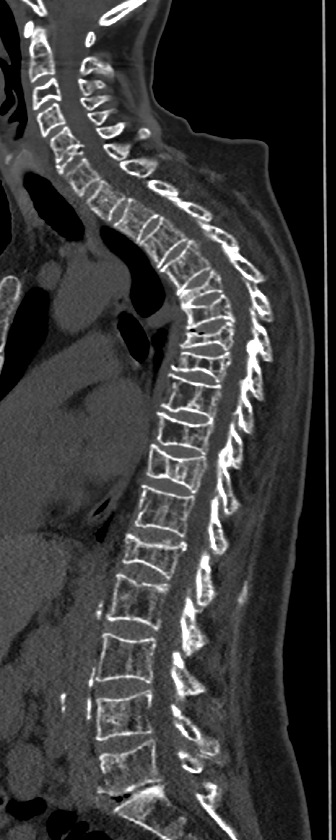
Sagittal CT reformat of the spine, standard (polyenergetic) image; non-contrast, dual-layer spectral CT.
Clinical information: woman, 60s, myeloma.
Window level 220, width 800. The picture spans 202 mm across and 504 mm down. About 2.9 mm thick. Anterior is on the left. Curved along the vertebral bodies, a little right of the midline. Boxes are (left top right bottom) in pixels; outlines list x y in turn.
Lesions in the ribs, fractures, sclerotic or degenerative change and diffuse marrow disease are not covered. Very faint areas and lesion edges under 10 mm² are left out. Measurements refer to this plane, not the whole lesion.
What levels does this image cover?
Levels shown: C1 to L5.
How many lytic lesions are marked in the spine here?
21 focal osteolytic lesions.
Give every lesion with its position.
Focal osteolytic lesion, 9 x 7 mm, seen as 2 separate areas, of which the first was measured, (36 56 48 67) and (36 46 44 54).
Focal osteolytic lesion, 14 x 6 mm, at (37 85 56 100); about -10 HU inside.
Focal osteolytic lesion, 8 x 5 mm, seen as 2 separate areas, of which the first was measured, (83 168 91 180) and (73 174 79 180).
Focal osteolytic lesion, 6 x 4 mm, at (92 198 98 206).
Focal osteolytic lesion, 6 x 3 mm, at (134 213 142 219).
Focal osteolytic lesion, 7 x 4 mm, seen as 2 separate areas, of which the first was measured, (164 229 173 236) and (156 248 162 257).
Focal osteolytic lesion, 12 x 6 mm, seen as 2 separate areas, of which the first was measured, (169 264 189 275) and (189 254 197 262); about 40 HU inside.
Focal osteolytic lesion, 9 x 6 mm, seen as 2 separate areas, of which the first was measured, (194 308 204 321) and (221 300 225 306); about 0 HU inside.
Focal osteolytic lesion, 5 x 3 mm, at (195 337 202 342).
Focal osteolytic lesion, 5 x 4 mm, at (221 330 228 338).
Focal osteolytic lesion, 7 x 6 mm, seen as 3 separate areas, of which the first was measured, (198 358 209 368), (213 359 219 374) and (188 355 195 367).
Focal osteolytic lesion, 18 x 12 mm, seen as 2 separate areas, of which the first was measured, (172 381 194 408) and (202 389 214 411); about -10 HU inside.
Focal osteolytic lesion, 16 x 12 mm, seen as 3 separate areas, of which the first was measured, (161 421 183 441), (189 429 196 435) and (195 442 201 446); about -30 HU inside.
Focal osteolytic lesion, 8 x 7 mm, at (153 462 165 473); about -20 HU inside.
Focal osteolytic lesion, 20 x 10 mm, seen as 2 separate areas, of which the first was measured, outline (147 491 156 494 160 502 158 507 153 510 153 522 142 523 142 515 146 512 152 511 148 507 150 502 148 500 147 501) and (166 498 183 520); about 0 HU inside.
Focal osteolytic lesion, 7 x 5 mm, at (138 548 147 557).
Focal osteolytic lesion, 17 x 12 mm, seen as 4 separate areas, of which the first was measured, (129 590 149 616), (151 598 160 623), (119 581 132 594) and (117 604 124 615); about -40 HU inside.
Focal osteolytic lesion, 24 x 15 mm, outline (113 638 116 639 119 643 119 647 110 654 110 659 111 660 114 657 114 654 123 655 126 653 127 658 124 663 125 672 101 676 102 666 106 658 106 651 108 649 112 649 111 639); about 10 HU inside.
Focal osteolytic lesion, 21 x 11 mm, seen as 3 separate areas, of which the first was measured, (116 700 136 731), (139 697 149 730) and (103 725 111 733); about -40 HU inside.
Focal osteolytic lesion, 13 x 8 mm, at (106 764 121 784); about 20 HU inside.
Focal osteolytic lesion, 15 x 8 mm, at (137 746 150 771); about 20 HU inside.